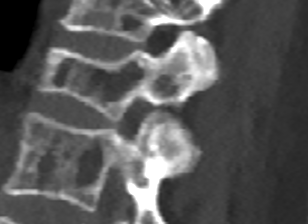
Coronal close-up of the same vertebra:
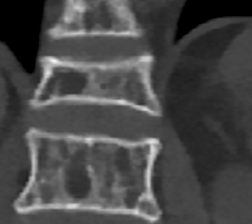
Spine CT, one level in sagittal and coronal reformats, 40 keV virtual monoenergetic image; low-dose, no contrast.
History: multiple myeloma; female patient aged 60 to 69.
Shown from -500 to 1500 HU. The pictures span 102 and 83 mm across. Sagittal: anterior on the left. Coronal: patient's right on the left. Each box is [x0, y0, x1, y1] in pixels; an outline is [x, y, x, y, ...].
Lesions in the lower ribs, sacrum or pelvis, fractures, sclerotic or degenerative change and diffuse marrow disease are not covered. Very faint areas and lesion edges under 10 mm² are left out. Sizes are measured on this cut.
The pictures show the thoracic and lumbar spine.
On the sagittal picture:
Focal osteolytic lesion, 8 by 5 mm, at [121, 15, 143, 31]. Focal osteolytic lesion, 21 by 13 mm, in 2 parts (size of the first), [83, 62, 143, 104] and outline [66, 58, 73, 58, 75, 61, 59, 86, 54, 79, 58, 73, 58, 65]. Focal osteolytic lesion, 17 by 8 mm, in 2 parts (size of the first), [76, 140, 102, 186] and outline [56, 135, 60, 136, 60, 142, 52, 151, 56, 164, 48, 182, 40, 189, 38, 187, 38, 162, 52, 146, 52, 140].
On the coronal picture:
Focal osteolytic lesion, 11 by 9 mm, at [83, 2, 117, 30]. 17 by 10 mm focal osteolytic lesion, at [41, 67, 87, 99]. 24 by 17 mm focal osteolytic lesion, in 4 parts (size of the first), outline [95, 144, 99, 145, 99, 150, 103, 154, 113, 154, 119, 147, 127, 150, 133, 174, 138, 172, 136, 166, 142, 161, 146, 162, 140, 179, 140, 195, 135, 200, 134, 206, 129, 207, 124, 202, 127, 187, 121, 183, 123, 177, 114, 166, 111, 167, 112, 178, 108, 188, 110, 196, 103, 194, 106, 187, 106, 165, 94, 159, 91, 148], [59, 140, 90, 198], [38, 138, 50, 173] and [39, 185, 52, 202].
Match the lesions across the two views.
Sagittal [121, 15, 143, 31] matches coronal [83, 2, 117, 30]; AP 7 mm, transverse 11 mm, craniocaudal 9 mm.